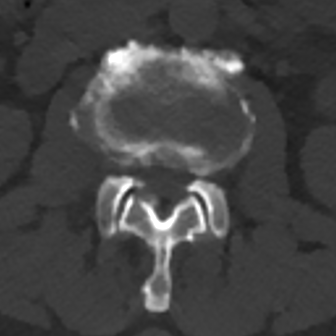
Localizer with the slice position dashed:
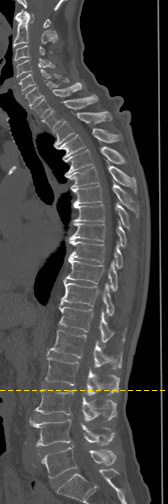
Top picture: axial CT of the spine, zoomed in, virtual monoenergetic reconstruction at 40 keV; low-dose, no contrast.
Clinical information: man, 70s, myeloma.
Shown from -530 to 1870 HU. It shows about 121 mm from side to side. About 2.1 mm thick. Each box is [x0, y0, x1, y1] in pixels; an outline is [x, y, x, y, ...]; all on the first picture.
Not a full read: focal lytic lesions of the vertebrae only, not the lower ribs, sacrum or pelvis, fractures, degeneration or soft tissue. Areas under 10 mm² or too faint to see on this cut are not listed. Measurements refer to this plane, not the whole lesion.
Levels in the slice: L2 and L3.
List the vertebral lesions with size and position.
No focal lytic lesion is marked on this image.